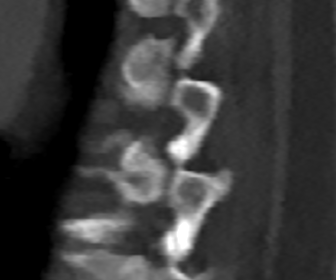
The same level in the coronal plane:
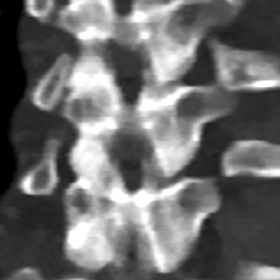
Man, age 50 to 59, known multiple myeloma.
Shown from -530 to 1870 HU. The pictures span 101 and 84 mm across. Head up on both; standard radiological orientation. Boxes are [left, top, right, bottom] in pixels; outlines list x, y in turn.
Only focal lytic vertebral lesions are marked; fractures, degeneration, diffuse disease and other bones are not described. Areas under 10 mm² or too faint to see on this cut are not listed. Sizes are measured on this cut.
Sagittal and coronal CT close-ups of one vertebra, monoenergetic 40 keV image; low-dose technique without contrast.
Thoracic spine.
Centered on T9. Also in view: T8, T10 and T11.
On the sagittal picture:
Focal lytic lesion, 6 by 6 mm, at [183, 91, 204, 109].
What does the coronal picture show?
9 by 5 mm focal lytic lesion, at [177, 97, 205, 114]. 6 by 4 mm focal lytic lesion, at [73, 193, 86, 212]. Focal lytic lesion, 4 by 3 mm, at [180, 197, 194, 208].
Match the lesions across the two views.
Sagittal [183, 91, 204, 109] matches coronal [177, 97, 205, 114]; AP 6 mm, transverse 8 mm, craniocaudal 6 mm.